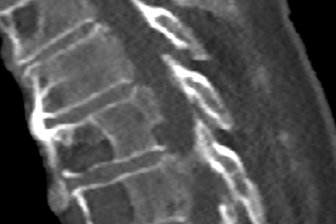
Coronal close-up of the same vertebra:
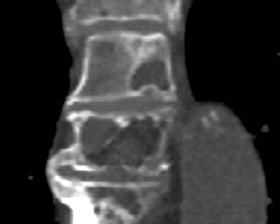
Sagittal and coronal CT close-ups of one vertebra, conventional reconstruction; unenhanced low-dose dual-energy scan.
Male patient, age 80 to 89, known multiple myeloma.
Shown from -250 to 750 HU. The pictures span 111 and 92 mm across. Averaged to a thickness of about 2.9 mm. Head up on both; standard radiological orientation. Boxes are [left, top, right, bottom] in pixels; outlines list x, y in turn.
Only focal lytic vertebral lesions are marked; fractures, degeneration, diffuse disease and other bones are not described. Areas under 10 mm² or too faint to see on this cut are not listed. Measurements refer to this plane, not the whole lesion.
Region: thoracic spine.
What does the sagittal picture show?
12 x 9 mm focal lytic lesion, outline [31, 2, 35, 3, 38, 12, 35, 18, 35, 31, 31, 37, 22, 37, 15, 26, 12, 14, 16, 9].
6 x 5 mm focal lytic lesion, at [48, 88, 62, 106].
18 x 14 mm focal lytic lesion, outline [87, 124, 91, 124, 95, 131, 96, 138, 90, 142, 96, 143, 98, 139, 108, 140, 112, 147, 112, 158, 108, 161, 96, 161, 87, 169, 76, 172, 63, 166, 60, 149, 74, 145, 77, 142, 75, 132].
7 x 4 mm focal lytic lesion, at [152, 124, 165, 143].
Partly shown focal lytic lesion, outline [117, 182, 125, 188, 127, 197, 133, 206, 132, 221, 130, 223, 92, 223, 92, 214, 84, 194, 89, 190].
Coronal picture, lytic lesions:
13 x 10 mm focal lytic lesion, outline [151, 60, 160, 60, 164, 65, 167, 88, 164, 90, 150, 83, 133, 89, 131, 83, 136, 69].
29 x 17 mm focal lytic lesion, outline [147, 117, 155, 126, 160, 122, 164, 126, 155, 154, 146, 155, 138, 167, 94, 164, 85, 156, 85, 147, 79, 136, 82, 125, 88, 120, 110, 120, 121, 129, 133, 120].
16 x 7 mm focal lytic lesion, outline [95, 187, 128, 189, 137, 197, 137, 209, 130, 211, 113, 203, 109, 197, 97, 198, 93, 191].
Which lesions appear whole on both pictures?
The lesion at [48, 88, 62, 106] (sagittal) is the one at [131, 60, 167, 90] (coronal): 5 mm front to back, 12 mm side to side, 10 mm tall.
The lesion at [60, 124, 112, 172] (sagittal) is the one at [79, 117, 164, 167] (coronal): 17 mm front to back, 28 mm side to side, 17 mm tall.